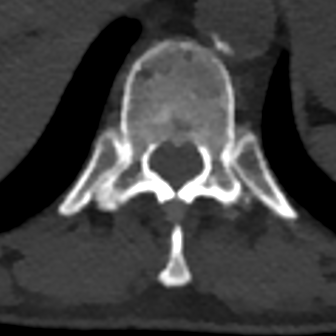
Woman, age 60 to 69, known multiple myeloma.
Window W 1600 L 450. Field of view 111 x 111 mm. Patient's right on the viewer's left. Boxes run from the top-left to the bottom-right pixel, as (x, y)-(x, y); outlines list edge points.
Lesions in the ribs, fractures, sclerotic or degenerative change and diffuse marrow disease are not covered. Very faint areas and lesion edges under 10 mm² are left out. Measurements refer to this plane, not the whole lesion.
Axial CT slice, enlarged on the vertebra, virtual monoenergetic reconstruction at 40 keV; unenhanced low-dose dual-energy scan.
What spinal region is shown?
The slice lies in the thoracic spine.
The vertebra's cross-section is at (96, 42)-(242, 208).
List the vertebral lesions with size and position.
- Focal osteolytic lesion, 6 x 3 mm, at (135, 68)-(151, 78).